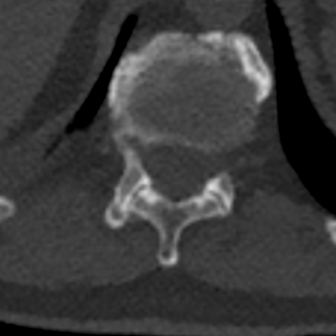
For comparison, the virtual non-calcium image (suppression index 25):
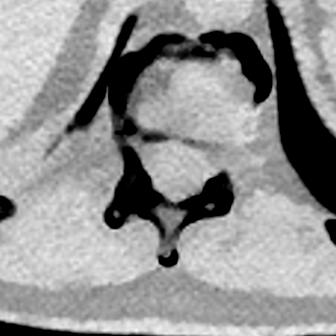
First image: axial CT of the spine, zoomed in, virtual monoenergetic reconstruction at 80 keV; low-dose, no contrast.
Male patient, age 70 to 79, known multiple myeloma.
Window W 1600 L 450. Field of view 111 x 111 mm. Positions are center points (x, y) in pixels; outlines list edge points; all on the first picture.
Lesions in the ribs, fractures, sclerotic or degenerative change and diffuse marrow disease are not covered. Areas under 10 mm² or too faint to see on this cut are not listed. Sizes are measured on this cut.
The slice lies in the thoracic spine.
Levels in the slice: T11 and T12.
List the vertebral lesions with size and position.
No focal lytic lesion is marked on this image.